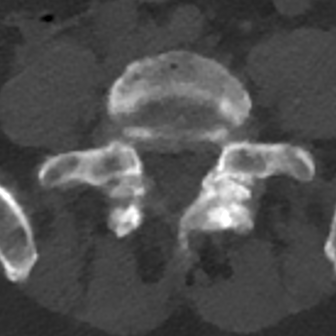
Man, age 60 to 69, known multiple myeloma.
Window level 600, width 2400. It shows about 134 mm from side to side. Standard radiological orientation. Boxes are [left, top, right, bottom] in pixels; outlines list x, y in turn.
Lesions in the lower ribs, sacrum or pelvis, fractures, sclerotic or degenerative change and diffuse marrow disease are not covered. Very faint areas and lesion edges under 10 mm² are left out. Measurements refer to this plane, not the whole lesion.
Axial CT slice, enlarged on the vertebra, virtual monoenergetic reconstruction at 40 keV; unenhanced low-dose dual-energy scan.
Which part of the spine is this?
Lumbar spine.
The slice cuts parts of L4 and L5.
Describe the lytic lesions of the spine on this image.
No focal lytic lesion is marked on this image.